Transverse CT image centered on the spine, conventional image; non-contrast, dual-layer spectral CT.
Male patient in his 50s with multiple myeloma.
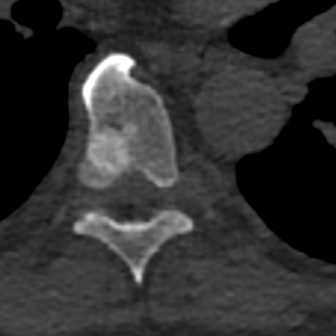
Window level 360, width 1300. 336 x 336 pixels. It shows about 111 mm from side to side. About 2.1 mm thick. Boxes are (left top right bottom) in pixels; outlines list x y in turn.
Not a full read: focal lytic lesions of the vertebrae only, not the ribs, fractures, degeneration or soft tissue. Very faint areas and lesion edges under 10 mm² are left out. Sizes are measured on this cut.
Thoracic spine.
The slice passes through T6.
Findings:
| Label | Size on this cut | Position |
|---|---|---|
| focal osteolytic lesion | 7 x 5 mm | (101 113 120 129) |